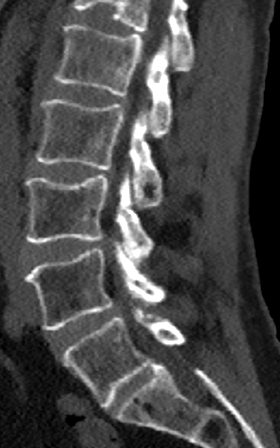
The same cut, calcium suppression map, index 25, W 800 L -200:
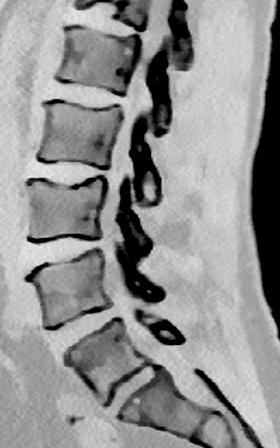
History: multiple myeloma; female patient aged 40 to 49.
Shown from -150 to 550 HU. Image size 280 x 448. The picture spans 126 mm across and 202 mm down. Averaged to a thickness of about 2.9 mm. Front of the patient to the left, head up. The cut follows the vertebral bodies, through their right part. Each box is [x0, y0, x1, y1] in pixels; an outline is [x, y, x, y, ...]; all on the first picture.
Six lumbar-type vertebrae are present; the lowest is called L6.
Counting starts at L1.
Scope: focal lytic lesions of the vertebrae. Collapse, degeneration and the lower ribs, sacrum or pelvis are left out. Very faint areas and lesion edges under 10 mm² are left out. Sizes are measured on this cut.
First image: sagittal reconstruction of a spine CT, virtual monoenergetic reconstruction at 80 keV; low-dose, no contrast.
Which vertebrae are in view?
Levels shown: L1 to L6.
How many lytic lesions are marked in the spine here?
Two lytic lesions.
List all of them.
6 x 3 mm lytic lesion, at [81, 59, 87, 72].
5 x 4 mm lytic lesion, at [70, 298, 78, 307].